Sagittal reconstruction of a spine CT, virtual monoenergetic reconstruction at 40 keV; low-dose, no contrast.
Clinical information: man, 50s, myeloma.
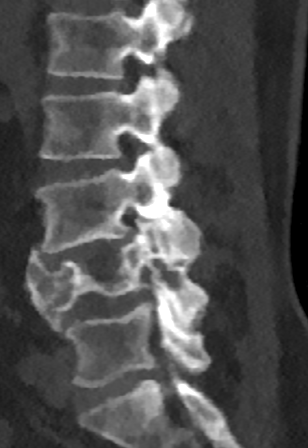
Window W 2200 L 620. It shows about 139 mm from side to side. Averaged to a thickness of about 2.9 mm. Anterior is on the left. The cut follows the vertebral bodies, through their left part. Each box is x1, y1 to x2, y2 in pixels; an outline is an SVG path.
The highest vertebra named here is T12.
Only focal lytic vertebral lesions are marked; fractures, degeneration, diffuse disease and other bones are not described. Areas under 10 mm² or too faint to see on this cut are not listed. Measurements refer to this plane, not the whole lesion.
Levels shown: T12 to L5.
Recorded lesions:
- 9 x 5 mm focal osteolytic lesion, at x1=85 y1=197 x2=103 y2=209.
- 16 x 6 mm focal osteolytic lesion, at x1=154 y1=261 x2=179 y2=287.